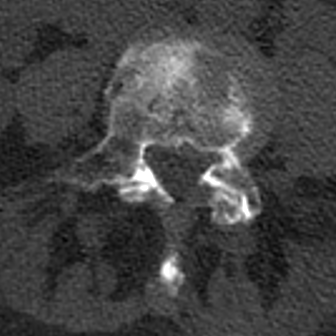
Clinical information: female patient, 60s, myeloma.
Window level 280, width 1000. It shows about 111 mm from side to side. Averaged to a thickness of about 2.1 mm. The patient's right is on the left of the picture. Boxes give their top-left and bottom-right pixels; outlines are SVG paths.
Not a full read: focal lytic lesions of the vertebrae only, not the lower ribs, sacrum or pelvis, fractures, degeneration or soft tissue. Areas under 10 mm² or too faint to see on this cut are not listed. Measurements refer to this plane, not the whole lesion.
Spine CT, axial close-up, virtual monoenergetic reconstruction at 80 keV; low-dose, no contrast.
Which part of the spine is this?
The slice lies in the lumbar spine.
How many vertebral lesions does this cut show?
One focal osteolytic lesion.
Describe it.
- 6 by 3 mm focal osteolytic lesion, at x1=110 y1=81 x2=122 y2=98.